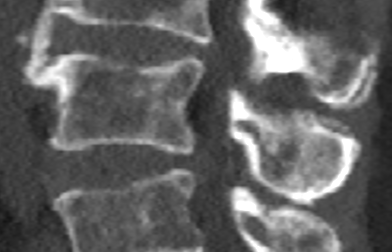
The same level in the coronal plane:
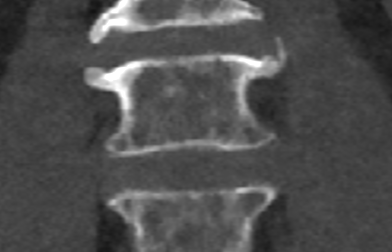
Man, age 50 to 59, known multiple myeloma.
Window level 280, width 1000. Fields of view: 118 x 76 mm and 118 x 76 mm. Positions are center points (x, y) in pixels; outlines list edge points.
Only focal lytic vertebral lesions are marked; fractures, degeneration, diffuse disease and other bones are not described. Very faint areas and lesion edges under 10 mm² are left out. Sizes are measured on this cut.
Sagittal and coronal CT close-ups of one vertebra, 80 keV virtual monoenergetic image; low-dose, no contrast.
The pictures show the lumbar spine.
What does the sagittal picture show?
Lytic lesion, partly visible, at center (133, 10). 4 x 4 mm lytic lesion, at center (340, 77). 8 x 5 mm lytic lesion, at center (94, 79). 12 x 6 mm lytic lesion, seen as 2 separate areas, of which the first was measured, center (129, 112) and center (167, 130). 5 x 3 mm lytic lesion, at center (288, 152). Lytic lesion, 7 x 4 mm, seen as 2 separate areas, of which the first was measured, center (81, 202) and center (88, 231). 26 x 18 mm lytic lesion, outline (157, 185) (172, 187) (178, 196) (187, 200) (174, 207) (179, 211) (176, 222) (180, 226) (191, 223) (189, 228) (195, 236) (194, 245) (178, 249) (170, 246) (136, 246) (139, 236) (137, 231) (148, 232) (155, 224) (149, 217) (149, 204) (127, 197) (127, 193) (144, 193) (151, 198) (156, 193) (150, 191). 5 x 4 mm lytic lesion, at center (308, 240).
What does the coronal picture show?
Partly visible lytic lesion, seen as 2 separate areas, center (158, 9) and center (205, 6). 24 x 21 mm lytic lesion, outline (143, 73) (152, 73) (155, 79) (162, 80) (159, 95) (163, 99) (177, 103) (203, 103) (199, 120) (153, 122) (146, 131) (148, 139) (158, 139) (166, 132) (178, 131) (186, 138) (184, 140) (146, 144) (135, 144) (132, 140) (131, 131) (138, 119) (134, 111) (134, 84). 7 x 4 mm lytic lesion, at center (199, 79). 5 x 4 mm lytic lesion, at center (252, 135). Lytic lesion, 13 x 8 mm, seen as 2 separate areas, of which the first was measured, center (159, 220) and center (188, 236). Lytic lesion, 8 x 5 mm, at center (251, 202).
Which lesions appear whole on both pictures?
The lesion at center (94, 79) (sagittal) is the one at center (199, 79) (coronal): 7 mm front to back, 7 mm side to side, 5 mm tall.
Sagittal center (161, 217) matches coronal center (251, 202); AP 20 mm, transverse 7 mm, craniocaudal 19 mm.